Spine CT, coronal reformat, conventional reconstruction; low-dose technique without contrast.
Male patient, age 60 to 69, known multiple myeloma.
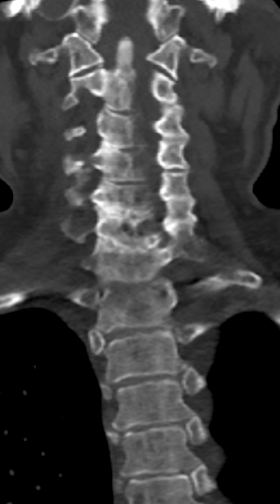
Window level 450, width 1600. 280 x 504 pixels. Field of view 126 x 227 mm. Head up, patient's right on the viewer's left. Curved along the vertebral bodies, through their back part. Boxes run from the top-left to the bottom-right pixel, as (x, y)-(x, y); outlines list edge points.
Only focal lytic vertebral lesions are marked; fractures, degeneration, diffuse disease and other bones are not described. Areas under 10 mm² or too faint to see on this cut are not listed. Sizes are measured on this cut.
The image shows C1 to T5.
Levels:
C1: (28, 33)-(215, 78)
C2: (62, 38)-(178, 110)
C3: (64, 105)-(189, 148)
C4: (63, 140)-(189, 181)
C5: (65, 169)-(194, 215)
C6: (62, 200)-(196, 244)
C7: (82, 224)-(207, 282)
T1: (95, 280)-(176, 332)
T2: (106, 330)-(185, 382)
T3: (112, 379)-(191, 430)
T4: (121, 426)-(198, 475)
T5: (125, 475)-(200, 503)
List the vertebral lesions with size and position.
Osteolytic lesion, partly visible, at (134, 494)-(144, 503).